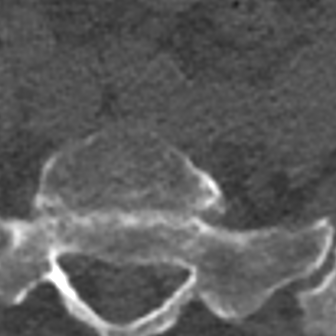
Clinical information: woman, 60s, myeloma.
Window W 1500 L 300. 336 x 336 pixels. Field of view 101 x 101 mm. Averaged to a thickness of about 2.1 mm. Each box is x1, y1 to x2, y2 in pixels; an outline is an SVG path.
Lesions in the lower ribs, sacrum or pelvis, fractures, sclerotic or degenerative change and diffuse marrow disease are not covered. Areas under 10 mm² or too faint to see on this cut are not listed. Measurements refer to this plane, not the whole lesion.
Spine CT, axial close-up, conventional image; low-dose, no contrast.
Lumbar spine.
Vertebra: x1=36 y1=126 x2=221 y2=209.
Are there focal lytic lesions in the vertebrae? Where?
No lytic lesion is recorded on this cut.